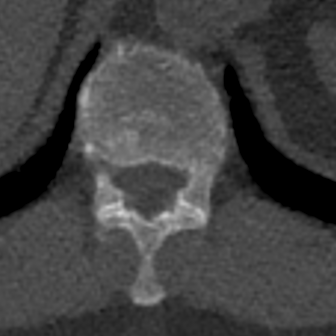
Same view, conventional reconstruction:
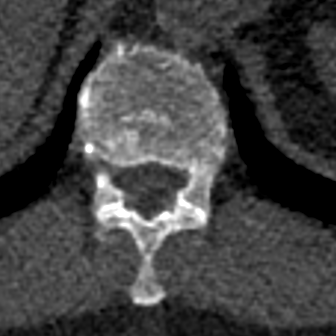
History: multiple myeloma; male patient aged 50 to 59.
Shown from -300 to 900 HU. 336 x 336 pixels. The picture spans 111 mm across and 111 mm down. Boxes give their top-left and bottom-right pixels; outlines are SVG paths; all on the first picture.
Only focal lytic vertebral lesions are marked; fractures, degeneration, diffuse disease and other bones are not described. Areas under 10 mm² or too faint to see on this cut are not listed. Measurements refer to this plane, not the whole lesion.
Top picture: axial CT of the spine, zoomed in, 80 keV virtual monoenergetic image; low-dose, no contrast.
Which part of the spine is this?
Region: thoracic spine.
The vertebra's cross-section is at x1=80 y1=43 x2=227 y2=237.
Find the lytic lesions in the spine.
No lytic lesion is recorded on this cut.